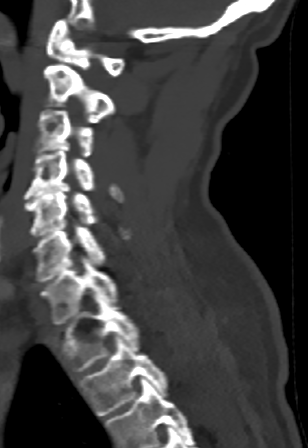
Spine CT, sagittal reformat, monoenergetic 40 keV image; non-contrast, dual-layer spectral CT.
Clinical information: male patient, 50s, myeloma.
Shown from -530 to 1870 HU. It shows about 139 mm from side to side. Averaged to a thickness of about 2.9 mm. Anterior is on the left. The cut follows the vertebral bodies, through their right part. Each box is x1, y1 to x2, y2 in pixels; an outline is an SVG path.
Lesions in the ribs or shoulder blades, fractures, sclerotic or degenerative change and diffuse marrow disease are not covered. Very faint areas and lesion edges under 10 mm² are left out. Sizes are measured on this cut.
Levels shown: C1 to T4.
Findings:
[{"label": "lytic lesion", "size": "5 mm", "location": "x1=46 y1=122 x2=56 y2=131"},
{"label": "lytic lesion", "size": "6 mm", "location": "x1=42 y1=167 x2=47 y2=179"},
{"label": "lytic lesion", "size": "13 mm", "location": "outline M82 318H90L97 322V325L90 333L92 337H97L96 342H87L76 332L75 329L77 324Z"},
{"label": "lytic lesion", "size": "5 mm", "location": "x1=75 y1=356 x2=82 y2=366"},
{"label": "lytic lesion", "size": "4 mm", "location": "x1=88 y1=381 x2=95 y2=388"},
{"label": "lytic lesion", "size": "9 mm", "location": "x1=97 y1=394 x2=114 y2=407"},
{"label": "lytic lesion", "size": "6 mm", "location": "x1=120 y1=388 x2=133 y2=392"},
{"label": "lytic lesion", "size": "partly shown", "location": "x1=127 y1=437 x2=151 y2=447"}]